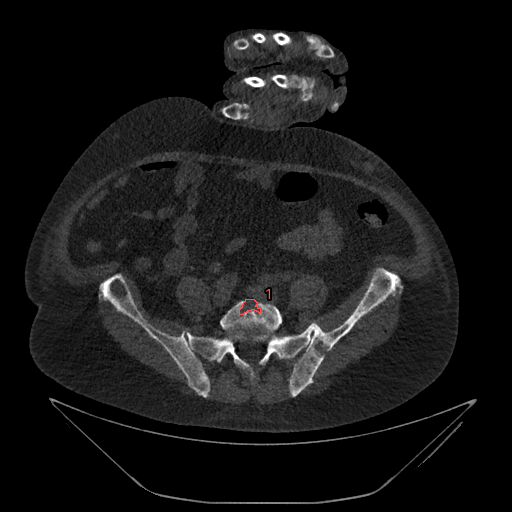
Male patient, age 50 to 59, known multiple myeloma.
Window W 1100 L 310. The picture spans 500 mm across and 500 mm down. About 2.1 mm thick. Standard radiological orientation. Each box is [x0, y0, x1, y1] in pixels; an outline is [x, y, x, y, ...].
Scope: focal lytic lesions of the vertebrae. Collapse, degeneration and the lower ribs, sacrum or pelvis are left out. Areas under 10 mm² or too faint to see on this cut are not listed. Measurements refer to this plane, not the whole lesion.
Axial CT slice of the trunk, conventional image; low-dose, no contrast.
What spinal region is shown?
Lumbar spine.
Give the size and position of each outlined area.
1. 2.0 x 1.3 cm focal osteolytic lesion, at [240, 300, 259, 313].